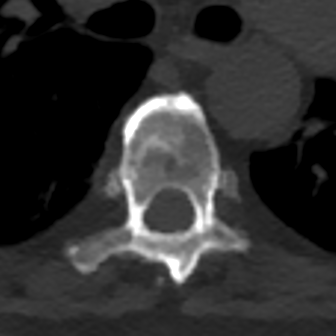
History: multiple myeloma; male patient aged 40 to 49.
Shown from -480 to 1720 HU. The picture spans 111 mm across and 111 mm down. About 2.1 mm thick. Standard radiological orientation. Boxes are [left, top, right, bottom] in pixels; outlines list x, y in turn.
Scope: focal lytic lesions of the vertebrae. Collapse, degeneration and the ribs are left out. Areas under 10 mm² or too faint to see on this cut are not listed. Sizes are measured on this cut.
Transverse CT image centered on the spine, monoenergetic 40 keV image; non-contrast, dual-layer spectral CT.
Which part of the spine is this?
Thoracic spine.
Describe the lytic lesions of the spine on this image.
No lytic lesion is recorded on this cut.